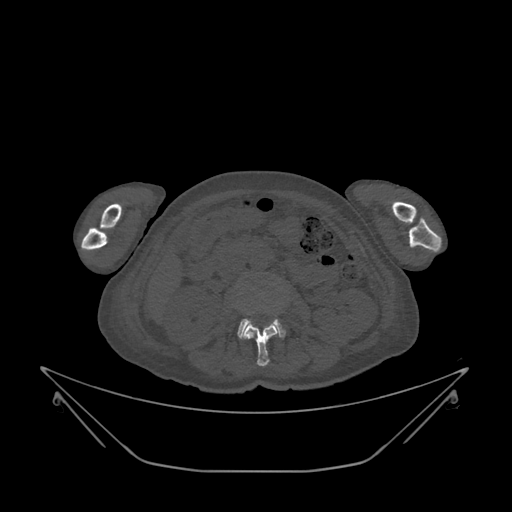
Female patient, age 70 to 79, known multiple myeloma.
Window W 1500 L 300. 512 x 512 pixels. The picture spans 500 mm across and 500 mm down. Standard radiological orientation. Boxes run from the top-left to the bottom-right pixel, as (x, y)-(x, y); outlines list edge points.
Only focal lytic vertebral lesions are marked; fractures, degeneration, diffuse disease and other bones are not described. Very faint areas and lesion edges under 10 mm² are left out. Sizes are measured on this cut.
CT, axial slice, full field of view, standard (polyenergetic) image; unenhanced low-dose dual-energy scan.
Region: lumbar spine.
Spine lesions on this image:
No focal lytic lesion is marked on this image.